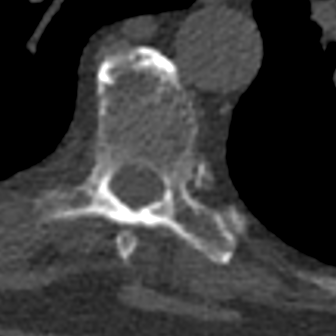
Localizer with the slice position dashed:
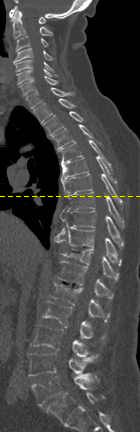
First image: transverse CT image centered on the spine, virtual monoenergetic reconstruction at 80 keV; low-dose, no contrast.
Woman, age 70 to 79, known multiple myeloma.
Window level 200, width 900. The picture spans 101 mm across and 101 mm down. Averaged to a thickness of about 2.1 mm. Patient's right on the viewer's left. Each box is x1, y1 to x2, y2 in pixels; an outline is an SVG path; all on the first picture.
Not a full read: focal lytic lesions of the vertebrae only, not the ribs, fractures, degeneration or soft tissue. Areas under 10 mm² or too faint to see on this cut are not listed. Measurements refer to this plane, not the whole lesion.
Levels in the slice: T7 and T8.
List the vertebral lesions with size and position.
Osteolytic lesion, 5 x 3 mm, at x1=108 y1=128 x2=119 y2=142. 12 x 7 mm osteolytic lesion, at x1=117 y1=71 x2=157 y2=95.
Total: two osteolytic lesions. Largest: 12 x 7 mm.